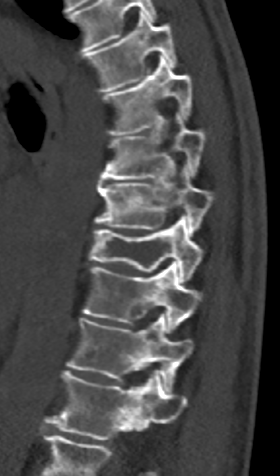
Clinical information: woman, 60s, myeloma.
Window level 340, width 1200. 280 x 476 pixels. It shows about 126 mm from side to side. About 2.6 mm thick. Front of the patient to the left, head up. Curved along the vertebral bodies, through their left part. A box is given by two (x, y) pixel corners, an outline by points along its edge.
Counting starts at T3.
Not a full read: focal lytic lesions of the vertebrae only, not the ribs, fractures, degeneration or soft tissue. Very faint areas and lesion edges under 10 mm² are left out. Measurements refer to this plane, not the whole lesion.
Sagittal reconstruction of a spine CT, standard (polyenergetic) image; non-contrast, dual-layer spectral CT.
The image shows T3 to L1.
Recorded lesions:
Lytic lesion, 28 mm, at (106, 238)-(167, 265). 6 mm lytic lesion, at (120, 282)-(130, 291). 6 mm lytic lesion, at (131, 306)-(141, 315).
Total: three lytic lesions. The largest measures 28 mm.